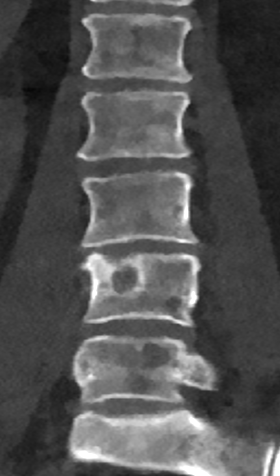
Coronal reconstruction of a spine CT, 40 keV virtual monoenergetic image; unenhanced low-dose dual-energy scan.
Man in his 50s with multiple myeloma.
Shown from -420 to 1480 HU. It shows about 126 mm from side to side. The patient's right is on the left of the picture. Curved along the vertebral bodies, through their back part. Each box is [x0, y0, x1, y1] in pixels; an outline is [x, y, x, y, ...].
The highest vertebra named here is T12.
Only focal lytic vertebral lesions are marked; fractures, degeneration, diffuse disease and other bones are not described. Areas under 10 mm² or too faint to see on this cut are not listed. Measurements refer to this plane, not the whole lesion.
The image shows T12 to L5.
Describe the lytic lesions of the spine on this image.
Focal osteolytic lesion, 13 x 11 mm, at [143, 344, 168, 367].